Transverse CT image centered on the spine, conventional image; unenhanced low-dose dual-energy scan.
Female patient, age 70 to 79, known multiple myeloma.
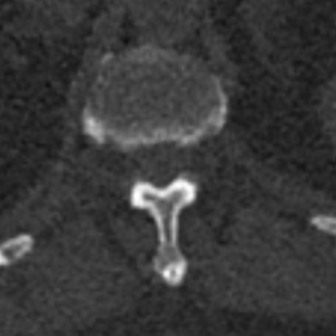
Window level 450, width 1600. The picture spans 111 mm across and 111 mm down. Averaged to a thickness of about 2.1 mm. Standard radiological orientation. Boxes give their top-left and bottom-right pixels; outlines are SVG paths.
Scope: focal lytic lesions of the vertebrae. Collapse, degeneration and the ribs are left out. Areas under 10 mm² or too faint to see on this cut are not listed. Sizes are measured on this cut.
Region: thoracic spine.
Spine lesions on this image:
No focal lytic lesion is marked on this image.